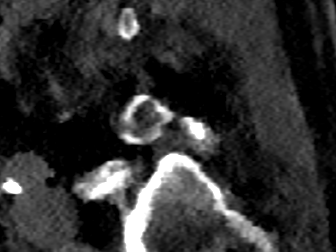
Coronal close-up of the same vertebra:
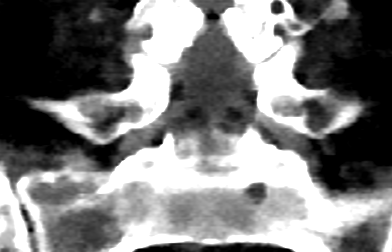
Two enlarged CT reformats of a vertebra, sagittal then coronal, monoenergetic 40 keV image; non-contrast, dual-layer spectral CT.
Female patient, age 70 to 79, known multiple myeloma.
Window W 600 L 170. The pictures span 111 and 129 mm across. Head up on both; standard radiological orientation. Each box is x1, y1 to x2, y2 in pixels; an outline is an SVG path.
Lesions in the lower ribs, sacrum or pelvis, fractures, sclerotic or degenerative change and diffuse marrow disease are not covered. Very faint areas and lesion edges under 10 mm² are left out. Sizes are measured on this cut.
Lumbar spine.
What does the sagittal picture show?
[{"label": "osteolytic lesion", "size": "13 mm", "location": "outline M144 101L153 103L154 110L159 114V121L155 122L143 135L134 136L131 134L134 113Z"}]
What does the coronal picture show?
[{"label": "osteolytic lesion", "size": "4 mm", "location": "x1=272 y1=1 x2=281 y2=12"},
{"label": "osteolytic lesion", "size": "11 mm", "location": "outline M310 99L319 101L325 107V126L317 131L312 130L305 122L303 102Z"}]
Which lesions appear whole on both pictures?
Sagittal x1=131 y1=101 x2=159 y2=136 matches coronal x1=303 y1=99 x2=325 y2=131; AP 9 mm, transverse 7 mm, craniocaudal 12 mm.